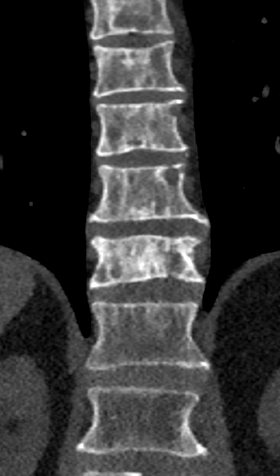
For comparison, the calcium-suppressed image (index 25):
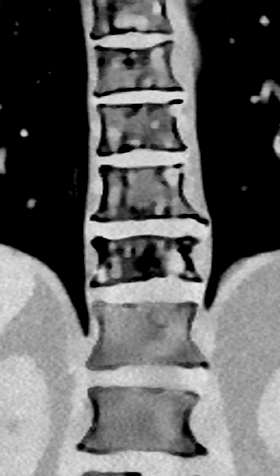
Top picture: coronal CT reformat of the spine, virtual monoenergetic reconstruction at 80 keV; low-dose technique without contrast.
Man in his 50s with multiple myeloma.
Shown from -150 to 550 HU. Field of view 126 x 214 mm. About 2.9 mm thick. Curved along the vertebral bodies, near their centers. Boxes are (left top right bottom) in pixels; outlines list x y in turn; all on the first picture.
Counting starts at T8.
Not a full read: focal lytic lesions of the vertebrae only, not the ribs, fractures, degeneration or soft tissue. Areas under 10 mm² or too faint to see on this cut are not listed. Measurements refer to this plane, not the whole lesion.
The image shows T8 to L3.
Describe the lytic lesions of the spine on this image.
1.7 x 1.0 cm focal osteolytic lesion, at (114 6 151 30). Partly visible focal osteolytic lesion, at (153 0 160 14). 1.6 x 0.7 cm focal osteolytic lesion, at (151 48 166 83). Focal osteolytic lesion, 1.0 x 0.6 cm, at (107 128 120 149). Focal osteolytic lesion, 0.6 x 0.5 cm, at (168 104 180 116). Focal osteolytic lesion, 0.7 x 0.4 cm, at (109 190 117 204). Focal osteolytic lesion, 0.9 x 0.7 cm, at (165 168 182 184). 0.8 x 0.3 cm focal osteolytic lesion, seen as 2 separate areas, of which the first was measured, (112 260 119 277) and (97 267 105 281). Focal osteolytic lesion, 1.1 x 0.6 cm, at (166 252 181 272). Focal osteolytic lesion, 1.0 x 0.5 cm, at (165 322 184 333).
Summary: ten focal osteolytic lesions.